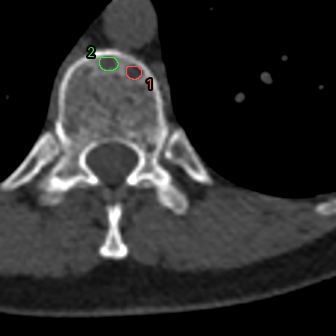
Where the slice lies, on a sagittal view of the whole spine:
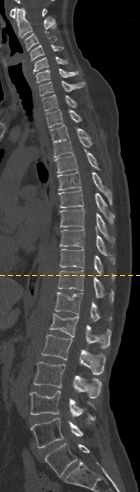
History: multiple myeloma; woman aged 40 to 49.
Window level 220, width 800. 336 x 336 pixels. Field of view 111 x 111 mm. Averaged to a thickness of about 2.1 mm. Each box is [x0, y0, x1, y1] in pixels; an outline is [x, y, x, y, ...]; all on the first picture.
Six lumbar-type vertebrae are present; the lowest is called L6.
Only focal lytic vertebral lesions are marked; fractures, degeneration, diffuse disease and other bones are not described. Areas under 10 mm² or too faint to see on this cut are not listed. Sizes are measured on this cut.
Top picture: spine CT, axial close-up, standard (polyenergetic) image; unenhanced low-dose dual-energy scan.
Levels in the slice: T10 and T11.
T11 lies at [44, 49, 185, 211].
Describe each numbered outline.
1. Lytic lesion, 0.5 x 0.4 cm, at [127, 67, 140, 78].
2. 0.6 x 0.4 cm lytic lesion, at [100, 58, 117, 69].